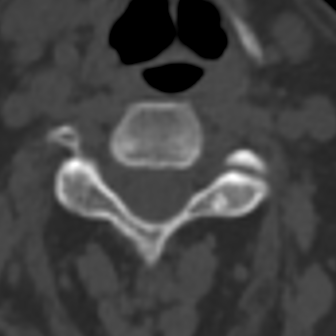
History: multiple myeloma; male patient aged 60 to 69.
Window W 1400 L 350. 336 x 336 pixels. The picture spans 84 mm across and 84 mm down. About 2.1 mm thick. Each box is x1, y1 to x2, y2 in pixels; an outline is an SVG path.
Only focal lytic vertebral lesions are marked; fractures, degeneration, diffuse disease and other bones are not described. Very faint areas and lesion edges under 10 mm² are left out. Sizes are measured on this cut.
Transverse CT image centered on the spine, conventional reconstruction; low-dose, no contrast.
Region: cervical spine.
The vertebra's cross-section is at x1=47 y1=99 x2=269 y2=265.
Recorded lesions:
No focal lytic lesion is marked on this image.